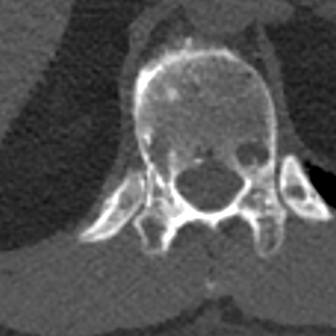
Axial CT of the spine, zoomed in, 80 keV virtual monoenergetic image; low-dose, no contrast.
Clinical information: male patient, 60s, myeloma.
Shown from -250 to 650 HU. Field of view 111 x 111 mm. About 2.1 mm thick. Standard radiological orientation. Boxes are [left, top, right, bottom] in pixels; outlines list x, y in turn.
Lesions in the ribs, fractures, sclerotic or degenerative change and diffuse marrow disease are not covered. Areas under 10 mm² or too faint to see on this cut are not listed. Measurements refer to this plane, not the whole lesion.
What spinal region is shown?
The slice lies in the thoracic spine.
The vertebra's cross-section is at [132, 41, 285, 256].
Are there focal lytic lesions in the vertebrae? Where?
1.0 x 0.7 cm focal osteolytic lesion, outline [157, 136, 167, 143, 163, 167, 150, 159, 147, 150].
1.1 x 0.7 cm focal osteolytic lesion, outline [249, 142, 255, 142, 263, 147, 268, 153, 267, 158, 261, 161, 253, 155, 248, 164, 243, 164, 236, 154, 236, 149, 239, 145].